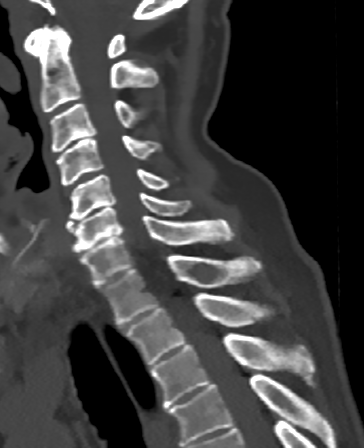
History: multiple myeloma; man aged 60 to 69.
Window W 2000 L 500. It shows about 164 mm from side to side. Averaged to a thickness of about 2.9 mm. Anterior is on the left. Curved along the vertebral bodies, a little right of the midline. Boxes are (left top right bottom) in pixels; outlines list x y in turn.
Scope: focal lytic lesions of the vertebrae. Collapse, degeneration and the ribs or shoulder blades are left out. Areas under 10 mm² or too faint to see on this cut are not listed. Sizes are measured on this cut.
Sagittal CT reformat of the spine, virtual monoenergetic reconstruction at 40 keV; unenhanced low-dose dual-energy scan.
Vertebrae in view: C1 to T5.
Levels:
C1: (25 28 124 58); C2: (38 27 157 112); C3: (51 100 136 151); C4: (57 135 159 185); C5: (70 169 168 219); C6: (67 194 191 251); C7: (80 215 231 286); T1: (104 256 259 323); T2: (127 294 265 363); T3: (150 334 312 407); T4: (170 374 335 447); T5: (190 420 314 447)
Recorded lesions:
Osteolytic lesion, 5 x 3 mm, at (48 68 58 76). Osteolytic lesion, 4 x 3 mm, at (58 119 66 127). Osteolytic lesion, 7 x 4 mm, at (65 152 78 163). Osteolytic lesion, 7 x 4 mm, at (79 198 91 211). 10 x 8 mm osteolytic lesion, at (89 252 110 271).
Total: five osteolytic lesions. Largest: 10 x 8 mm.